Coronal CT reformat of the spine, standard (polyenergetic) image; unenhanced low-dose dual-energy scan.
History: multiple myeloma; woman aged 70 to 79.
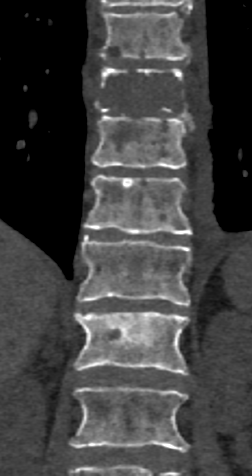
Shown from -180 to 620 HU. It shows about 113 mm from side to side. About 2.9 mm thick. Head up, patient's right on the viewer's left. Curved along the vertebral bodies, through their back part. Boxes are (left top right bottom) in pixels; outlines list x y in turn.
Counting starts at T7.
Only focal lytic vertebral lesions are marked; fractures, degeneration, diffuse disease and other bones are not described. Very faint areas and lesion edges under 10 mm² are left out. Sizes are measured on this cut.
The image shows T7 to L3.
Lesions:
7 mm lytic lesion, at (106 46 120 57). 4 mm lytic lesion, at (123 41 130 48). 37 mm lytic lesion, outline (129 68 146 76 169 71 179 83 176 94 183 102 181 110 174 113 167 107 158 106 156 98 141 93 125 95 120 105 104 104 107 97 104 88 108 78 126 74). Lytic lesion, 15 mm, outline (120 121 135 123 135 128 131 134 133 136 137 134 137 136 135 139 123 143 118 151 117 145 111 137 118 130). Lytic lesion, 4 mm, at (161 121 168 130). Lytic lesion, 6 mm, at (173 221 183 229). Lytic lesion, 6 mm, at (167 259 179 272). 6 mm lytic lesion, at (108 329 120 339).
In all, eight lytic lesions on this image. Largest: 37 mm.